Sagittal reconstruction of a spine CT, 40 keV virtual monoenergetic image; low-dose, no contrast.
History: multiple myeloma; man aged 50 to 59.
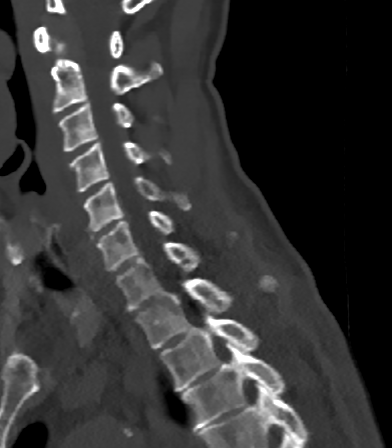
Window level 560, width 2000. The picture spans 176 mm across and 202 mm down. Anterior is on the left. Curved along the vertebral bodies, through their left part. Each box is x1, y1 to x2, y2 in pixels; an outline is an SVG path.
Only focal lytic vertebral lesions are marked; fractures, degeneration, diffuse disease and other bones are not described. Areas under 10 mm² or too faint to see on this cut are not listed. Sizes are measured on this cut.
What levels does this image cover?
The image shows C1 to T5.
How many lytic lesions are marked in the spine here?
Six lytic lesions.
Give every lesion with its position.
- Lytic lesion, 5 x 3 mm, at x1=60 y1=73 x2=68 y2=82.
- Lytic lesion, 7 x 5 mm, at x1=115 y1=230 x2=126 y2=244.
- Lytic lesion, 12 x 5 mm, at x1=157 y1=297 x2=178 y2=314.
- Lytic lesion, 10 x 4 mm, at x1=172 y1=354 x2=185 y2=375.
- Lytic lesion, 6 x 4 mm, at x1=222 y1=372 x2=233 y2=380.
- Lytic lesion, 7 x 5 mm, at x1=224 y1=432 x2=235 y2=445.